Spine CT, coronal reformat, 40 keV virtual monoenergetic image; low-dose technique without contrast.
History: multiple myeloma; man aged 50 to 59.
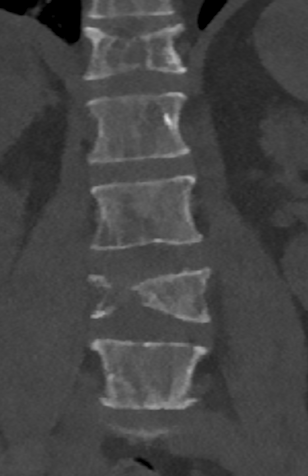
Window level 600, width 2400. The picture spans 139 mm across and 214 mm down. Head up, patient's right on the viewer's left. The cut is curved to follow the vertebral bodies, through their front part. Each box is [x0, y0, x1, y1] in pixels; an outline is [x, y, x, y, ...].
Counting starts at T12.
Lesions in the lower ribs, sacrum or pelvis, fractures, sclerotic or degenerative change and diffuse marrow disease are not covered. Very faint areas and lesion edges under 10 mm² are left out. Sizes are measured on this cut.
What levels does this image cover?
Vertebrae in view: T12 to L5.
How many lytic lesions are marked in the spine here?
Five lytic lesions.
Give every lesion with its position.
- 13 x 10 mm lytic lesion, in 3 parts (size of the first), outline [136, 38, 145, 43, 145, 50, 147, 52, 145, 61, 142, 65, 138, 62, 126, 64, 125, 48, 129, 47], outline [151, 37, 165, 40, 165, 45, 161, 49, 165, 55, 168, 55, 163, 58, 163, 61, 167, 63, 167, 66, 154, 65, 152, 61, 152, 49, 149, 46] and [109, 41, 124, 66].
- 12 x 7 mm lytic lesion, at [148, 99, 163, 124].
- 19 x 15 mm lytic lesion, in 2 parts (size of the first), outline [124, 207, 136, 211, 143, 218, 149, 216, 153, 219, 153, 237, 140, 236, 138, 241, 136, 238, 132, 238, 127, 243, 121, 241, 123, 237, 123, 223, 125, 221, 123, 217] and [101, 218, 116, 245].
- 21 x 12 mm lytic lesion, in 4 parts (size of the first), outline [115, 285, 124, 286, 126, 289, 136, 291, 141, 296, 146, 296, 147, 300, 143, 303, 143, 307, 136, 307, 132, 302, 130, 308, 126, 311, 117, 310, 116, 306, 111, 305, 103, 308, 103, 300, 107, 300, 107, 289, 109, 288, 111, 290], [193, 294, 202, 315], [166, 282, 180, 297] and [158, 294, 167, 306].
- 6 x 3 mm lytic lesion, at [131, 378, 140, 388].